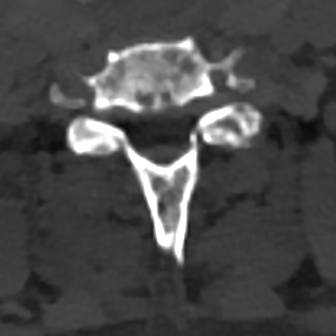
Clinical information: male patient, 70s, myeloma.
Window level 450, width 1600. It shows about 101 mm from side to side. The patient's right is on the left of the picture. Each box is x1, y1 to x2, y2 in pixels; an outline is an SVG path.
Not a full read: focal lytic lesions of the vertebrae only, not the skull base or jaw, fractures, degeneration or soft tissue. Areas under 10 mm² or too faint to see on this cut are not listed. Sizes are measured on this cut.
Axial CT of the spine, zoomed in, virtual monoenergetic reconstruction at 40 keV; low-dose technique without contrast.
Cervical spine.
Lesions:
Lytic lesion, 6 x 4 mm, at x1=135 y1=90 x2=153 y2=105. Lytic lesion, 8 x 5 mm, seen as 2 separate areas, of which the first was measured, x1=170 y1=60 x2=192 y2=82 and x1=164 y1=50 x2=176 y2=65.
Summary: two lytic lesions. Largest: 8 x 5 mm.